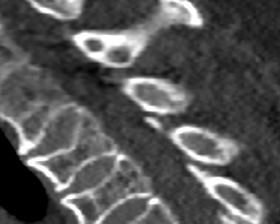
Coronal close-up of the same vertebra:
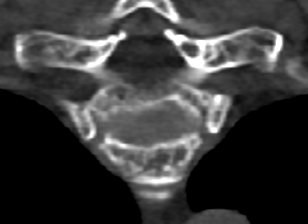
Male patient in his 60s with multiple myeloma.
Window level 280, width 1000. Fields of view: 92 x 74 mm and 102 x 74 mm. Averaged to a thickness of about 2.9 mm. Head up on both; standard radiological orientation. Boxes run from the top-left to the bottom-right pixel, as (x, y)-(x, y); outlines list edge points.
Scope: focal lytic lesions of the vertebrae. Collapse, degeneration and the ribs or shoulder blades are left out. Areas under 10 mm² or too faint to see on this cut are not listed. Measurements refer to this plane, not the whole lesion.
Spine CT, one level in sagittal and coronal reformats, standard (polyenergetic) image; low-dose, no contrast.
Region: cervical and thoracic spine.
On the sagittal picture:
[{"label": "osteolytic lesion", "size": "7 by 5 mm", "location": "(52, 159)-(71, 174)"},
{"label": "osteolytic lesion", "size": "5 by 4 mm", "location": "(75, 145)-(86, 159)"},
{"label": "osteolytic lesion", "size": "9 by 4 mm", "location": "(76, 199)-(95, 219)"},
{"label": "osteolytic lesion", "size": "4 by 3 mm", "location": "(117, 174)-(128, 185)"}]
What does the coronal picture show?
[{"label": "osteolytic lesion", "size": "9 by 4 mm", "location": "(144, 153)-(169, 168)"},
{"label": "osteolytic lesion", "size": "5 by 4 mm", "location": "(173, 148)-(184, 161)"}]
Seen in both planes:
The lesion at (52, 159)-(71, 174) (sagittal) is the one at (144, 153)-(169, 168) (coronal).